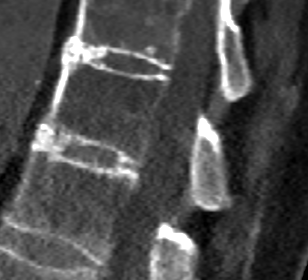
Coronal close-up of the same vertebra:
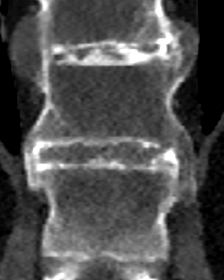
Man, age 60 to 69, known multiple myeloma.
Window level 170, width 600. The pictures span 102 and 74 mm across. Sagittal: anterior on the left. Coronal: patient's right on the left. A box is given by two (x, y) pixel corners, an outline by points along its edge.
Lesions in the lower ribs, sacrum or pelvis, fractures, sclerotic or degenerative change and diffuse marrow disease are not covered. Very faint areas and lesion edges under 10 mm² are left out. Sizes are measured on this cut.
Sagittal and coronal CT close-ups of one vertebra, virtual monoenergetic reconstruction at 80 keV; low-dose technique without contrast.
Thoracic and lumbar spine.
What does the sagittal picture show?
- Focal lytic lesion, partly visible, outline (94, 0) (176, 0) (176, 10) (172, 14) (155, 14) (149, 9) (144, 16) (146, 26) (158, 27) (159, 39) (170, 49) (170, 62) (157, 57) (154, 45) (133, 50) (122, 38) (117, 40) (115, 47) (99, 40) (86, 19) (86, 10) (94, 8).
- Focal lytic lesion, 35 mm, outline (85, 65) (110, 75) (158, 81) (150, 115) (135, 131) (137, 150) (91, 139) (60, 120) (59, 109) (68, 99) (68, 78).
- Focal lytic lesion, 31 mm, outline (59, 162) (97, 177) (124, 179) (129, 196) (108, 228) (111, 240) (106, 232) (100, 238) (94, 232) (74, 234) (66, 227) (51, 227) (44, 204) (53, 196) (50, 175).
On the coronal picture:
Focal lytic lesion, partly visible, outline (57, 0) (142, 0) (142, 25) (126, 37) (121, 37) (111, 27) (106, 37) (94, 41) (81, 39) (76, 44) (67, 40) (62, 43) (52, 31) (52, 4).
Focal lytic lesion, 45 mm, outline (53, 65) (147, 65) (150, 92) (152, 78) (159, 72) (168, 121) (163, 127) (165, 143) (156, 136) (110, 135) (105, 123) (95, 133) (90, 121) (83, 131) (51, 99).
Focal lytic lesion, 38 mm, outline (63, 169) (78, 173) (95, 169) (101, 175) (106, 169) (124, 175) (134, 169) (161, 173) (169, 194) (160, 193) (150, 228) (140, 233) (126, 229) (108, 241) (89, 235) (88, 225) (71, 218) (67, 222) (57, 207) (60, 182) (55, 183) (54, 177).
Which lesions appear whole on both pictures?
Sagittal (59, 65)-(158, 150) matches coronal (51, 65)-(168, 143); AP 33 mm, transverse 39 mm, craniocaudal 28 mm.
The lesion at (44, 162)-(129, 240) (sagittal) is the one at (54, 169)-(169, 241) (coronal): 28 mm front to back, 38 mm side to side, 26 mm tall.